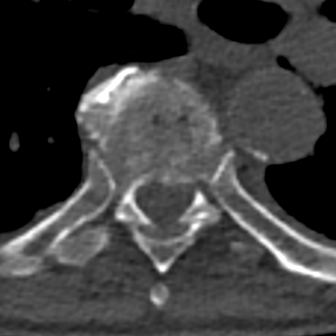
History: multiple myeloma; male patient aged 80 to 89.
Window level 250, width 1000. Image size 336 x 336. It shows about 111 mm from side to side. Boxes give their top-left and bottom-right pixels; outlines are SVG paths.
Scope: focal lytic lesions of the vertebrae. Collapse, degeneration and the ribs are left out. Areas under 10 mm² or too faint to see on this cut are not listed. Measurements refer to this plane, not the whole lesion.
Transverse CT image centered on the spine, conventional image; unenhanced low-dose dual-energy scan.
The slice lies in the thoracic spine.
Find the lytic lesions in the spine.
No lytic lesion is recorded on this cut.